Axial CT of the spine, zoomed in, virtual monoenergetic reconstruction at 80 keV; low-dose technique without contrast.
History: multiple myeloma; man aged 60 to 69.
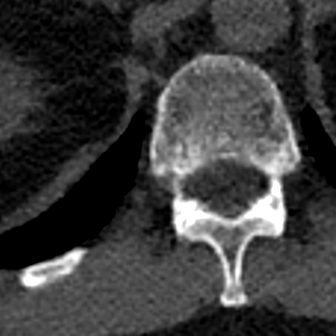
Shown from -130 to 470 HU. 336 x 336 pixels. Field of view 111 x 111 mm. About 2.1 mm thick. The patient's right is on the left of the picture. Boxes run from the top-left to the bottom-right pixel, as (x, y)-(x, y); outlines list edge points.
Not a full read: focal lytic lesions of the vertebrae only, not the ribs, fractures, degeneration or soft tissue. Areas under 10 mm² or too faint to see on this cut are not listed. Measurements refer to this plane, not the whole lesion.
Region: thoracic spine.
Levels in the slice: T11 and T12.
Vertebra: (150, 55)-(299, 234).
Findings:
| Label | Size on this cut | Position |
|---|---|---|
| osteolytic lesion | 8 x 6 mm | (185, 70)-(208, 90) |
| osteolytic lesion | 6 x 4 mm | (259, 103)-(273, 121) |